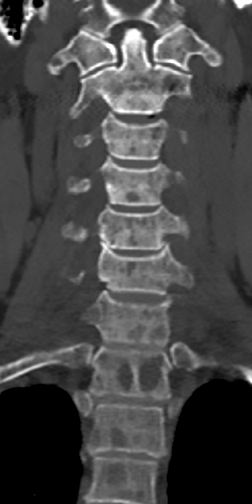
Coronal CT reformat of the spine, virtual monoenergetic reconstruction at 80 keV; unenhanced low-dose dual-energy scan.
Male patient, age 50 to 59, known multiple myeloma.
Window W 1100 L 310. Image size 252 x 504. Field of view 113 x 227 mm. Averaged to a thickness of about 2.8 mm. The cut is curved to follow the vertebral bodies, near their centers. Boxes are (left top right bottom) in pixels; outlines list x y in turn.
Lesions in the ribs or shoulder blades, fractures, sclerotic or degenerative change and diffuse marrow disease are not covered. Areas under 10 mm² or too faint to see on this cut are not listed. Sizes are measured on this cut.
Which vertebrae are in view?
Levels shown: C1 to T3.
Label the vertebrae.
C1: (47 24 222 74)
C2: (70 30 192 116)
C3: (74 113 186 160)
C4: (67 157 181 205)
C5: (61 206 188 249)
C6: (72 246 194 294)
C7: (85 291 170 345)
T1: (90 346 171 399)
T2: (86 404 165 456)
T3: (84 457 157 503)
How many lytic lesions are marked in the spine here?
Six focal lytic lesions.
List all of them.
- 8 x 6 mm focal lytic lesion, at (162 77 178 91).
- 4 x 3 mm focal lytic lesion, at (129 193 138 200).
- 18 x 10 mm focal lytic lesion, in 2 parts (size of the first), (139 356 161 391) and (117 364 132 387).
- 6 x 4 mm focal lytic lesion, at (90 431 99 442).
- 9 x 6 mm focal lytic lesion, at (111 429 125 445).
- 9 x 8 mm focal lytic lesion, at (106 464 123 482).